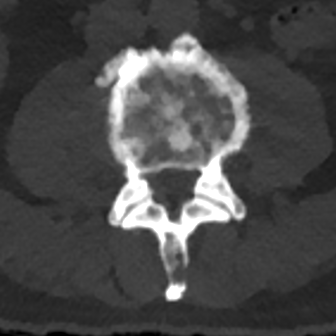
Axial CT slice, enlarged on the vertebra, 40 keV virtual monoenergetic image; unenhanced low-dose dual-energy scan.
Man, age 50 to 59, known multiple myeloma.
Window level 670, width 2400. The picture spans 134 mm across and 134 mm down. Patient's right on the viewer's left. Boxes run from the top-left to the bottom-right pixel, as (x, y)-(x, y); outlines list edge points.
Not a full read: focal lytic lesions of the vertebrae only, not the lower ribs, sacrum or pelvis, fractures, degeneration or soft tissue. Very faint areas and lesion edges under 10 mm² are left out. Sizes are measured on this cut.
Region: lumbar spine.
Vertebra: (96, 40)-(250, 226).
Findings:
| Finding | Size | Location |
|---|---|---|
| focal lytic lesion | 6 mm | (173, 264)-(182, 279) |
| focal lytic lesion | 20 mm | in 3 parts (size of the first), outline (198, 97) (214, 97) (217, 99) (226, 97) (229, 100) (231, 107) (229, 109) (220, 109) (221, 113) (230, 113) (234, 117) (232, 127) (226, 139) (223, 140) (214, 129) (214, 118) (206, 104) (197, 100), (142, 142)-(172, 162) and (192, 123)-(210, 153) |